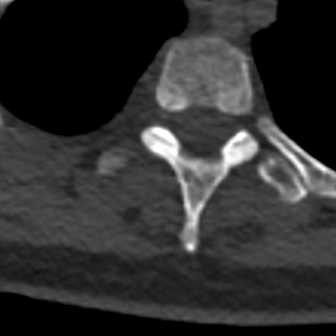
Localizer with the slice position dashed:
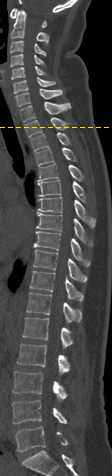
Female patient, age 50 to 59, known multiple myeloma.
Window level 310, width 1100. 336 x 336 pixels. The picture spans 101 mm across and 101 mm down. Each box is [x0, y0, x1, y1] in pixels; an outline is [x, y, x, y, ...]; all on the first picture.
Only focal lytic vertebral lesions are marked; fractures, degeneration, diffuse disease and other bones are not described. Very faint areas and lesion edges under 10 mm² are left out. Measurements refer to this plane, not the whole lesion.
First image: axial CT slice, enlarged on the vertebra, conventional image; non-contrast, dual-layer spectral CT.
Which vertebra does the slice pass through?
Levels in the slice: T2 and T3.
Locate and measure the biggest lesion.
No lytic lesion was outlined on this cut.